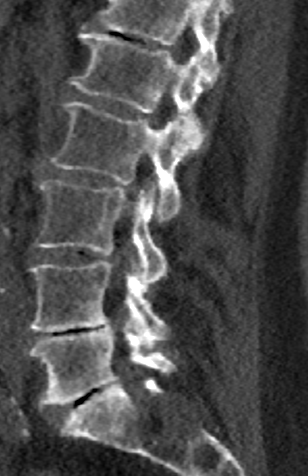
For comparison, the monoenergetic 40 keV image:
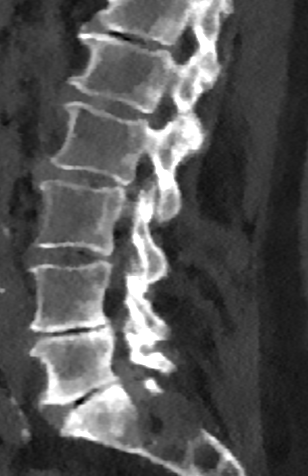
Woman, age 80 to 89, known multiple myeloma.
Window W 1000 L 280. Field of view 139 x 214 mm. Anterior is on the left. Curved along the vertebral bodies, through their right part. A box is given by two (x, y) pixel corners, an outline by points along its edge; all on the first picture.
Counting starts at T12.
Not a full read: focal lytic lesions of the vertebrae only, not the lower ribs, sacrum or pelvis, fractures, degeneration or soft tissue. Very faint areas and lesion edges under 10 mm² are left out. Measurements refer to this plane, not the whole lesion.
First image: sagittal CT reformat of the spine, standard (polyenergetic) image; unenhanced low-dose dual-energy scan.
The image shows T12 to L5.
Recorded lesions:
No lytic lesion is recorded on this cut.